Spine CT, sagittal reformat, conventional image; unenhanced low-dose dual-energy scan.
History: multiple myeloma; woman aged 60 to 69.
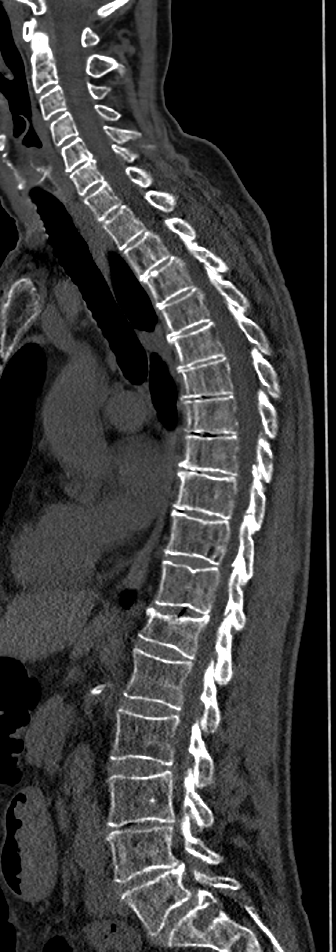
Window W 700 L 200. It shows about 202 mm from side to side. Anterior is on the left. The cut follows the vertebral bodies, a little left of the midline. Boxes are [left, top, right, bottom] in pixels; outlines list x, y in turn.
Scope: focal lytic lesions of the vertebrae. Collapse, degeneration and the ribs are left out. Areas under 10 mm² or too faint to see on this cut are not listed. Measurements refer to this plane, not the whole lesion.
The image shows C1 to L5.
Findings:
Focal lytic lesion, 14 by 4 mm, at [133, 249, 145, 269]. Focal lytic lesion, 15 by 7 mm, at [145, 238, 159, 259]. 12 by 3 mm focal lytic lesion, at [153, 279, 163, 296]. 7 by 2 mm focal lytic lesion, at [208, 258, 217, 265]. Focal lytic lesion, 8 by 3 mm, at [196, 450, 200, 463]. 6 by 4 mm focal lytic lesion, at [195, 541, 202, 550]. 7 by 3 mm focal lytic lesion, at [207, 546, 214, 556]. Focal lytic lesion, 10 by 6 mm, at [153, 620, 167, 634]. Focal lytic lesion, 10 by 4 mm, at [131, 723, 140, 739]. Focal lytic lesion, 12 by 7 mm, at [155, 787, 167, 807].
Summary: ten focal lytic lesions.